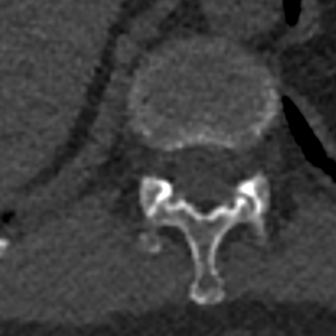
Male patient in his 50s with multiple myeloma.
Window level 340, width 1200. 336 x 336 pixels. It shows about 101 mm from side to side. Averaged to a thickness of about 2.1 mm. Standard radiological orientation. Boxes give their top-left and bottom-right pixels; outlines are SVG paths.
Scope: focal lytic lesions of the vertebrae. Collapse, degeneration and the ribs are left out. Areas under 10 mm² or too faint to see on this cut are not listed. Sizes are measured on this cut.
Axial CT slice, enlarged on the vertebra, conventional image; low-dose technique without contrast.
Thoracic spine.
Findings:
No lytic lesion was outlined on this cut.